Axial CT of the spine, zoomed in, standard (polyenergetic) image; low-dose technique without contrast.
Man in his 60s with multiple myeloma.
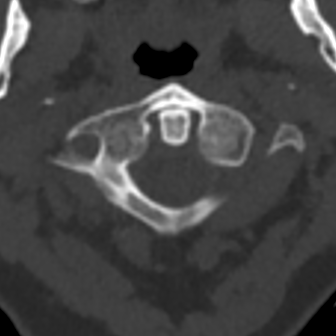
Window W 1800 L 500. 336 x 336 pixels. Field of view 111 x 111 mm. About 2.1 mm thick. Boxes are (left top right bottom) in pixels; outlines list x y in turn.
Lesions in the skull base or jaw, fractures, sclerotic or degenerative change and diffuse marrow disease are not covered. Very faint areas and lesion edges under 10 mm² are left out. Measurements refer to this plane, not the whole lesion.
The slice cuts parts of C1 and C2.
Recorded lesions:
No focal lytic lesion is marked on this image.